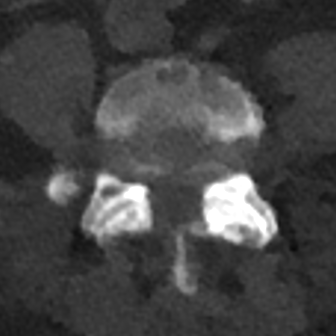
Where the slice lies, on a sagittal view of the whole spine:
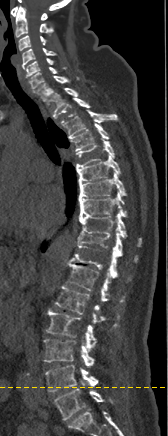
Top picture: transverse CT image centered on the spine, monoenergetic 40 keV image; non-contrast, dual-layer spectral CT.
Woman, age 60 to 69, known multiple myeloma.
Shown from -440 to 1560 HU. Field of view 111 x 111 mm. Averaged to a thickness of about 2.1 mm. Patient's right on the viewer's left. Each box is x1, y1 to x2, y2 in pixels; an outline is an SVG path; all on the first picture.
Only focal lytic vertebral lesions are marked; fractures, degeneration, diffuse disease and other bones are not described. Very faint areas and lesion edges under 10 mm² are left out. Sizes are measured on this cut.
Levels in the slice: L4 and L5.
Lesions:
Lytic lesion, 10 x 5 mm, at x1=156 y1=66 x2=187 y2=81.